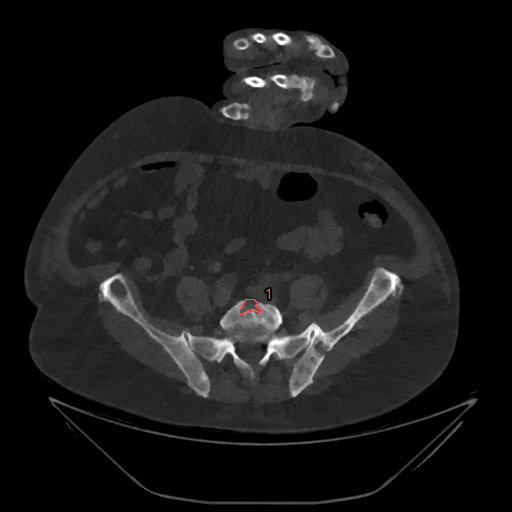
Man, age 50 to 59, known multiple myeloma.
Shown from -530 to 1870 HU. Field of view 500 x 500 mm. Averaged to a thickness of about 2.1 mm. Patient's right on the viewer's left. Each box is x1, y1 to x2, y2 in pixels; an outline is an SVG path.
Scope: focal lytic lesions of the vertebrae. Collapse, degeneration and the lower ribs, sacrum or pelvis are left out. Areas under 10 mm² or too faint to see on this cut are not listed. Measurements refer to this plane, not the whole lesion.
Transverse CT image of the body, 40 keV virtual monoenergetic image; low-dose, no contrast.
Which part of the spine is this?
Region: lumbar spine.
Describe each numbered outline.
1. Focal lytic lesion, 20 x 13 mm, at x1=240 y1=300 x2=259 y2=313.